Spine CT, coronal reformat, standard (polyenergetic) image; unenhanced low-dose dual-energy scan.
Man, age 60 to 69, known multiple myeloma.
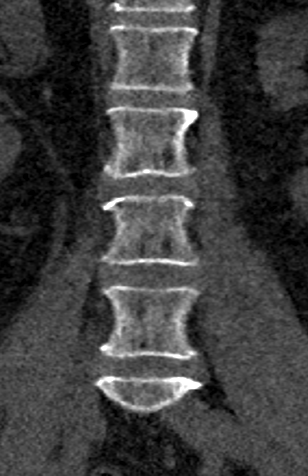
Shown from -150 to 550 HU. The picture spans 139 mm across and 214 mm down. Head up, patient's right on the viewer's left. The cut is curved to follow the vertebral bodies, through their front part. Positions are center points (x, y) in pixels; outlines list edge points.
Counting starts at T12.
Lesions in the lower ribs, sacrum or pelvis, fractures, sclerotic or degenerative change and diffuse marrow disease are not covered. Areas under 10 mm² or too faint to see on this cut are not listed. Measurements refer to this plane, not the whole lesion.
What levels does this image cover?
Levels shown: T12 to L5.
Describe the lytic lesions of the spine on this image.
Osteolytic lesion, 10 by 7 mm, at center (166, 158).
Osteolytic lesion, 10 by 5 mm, at center (165, 246).